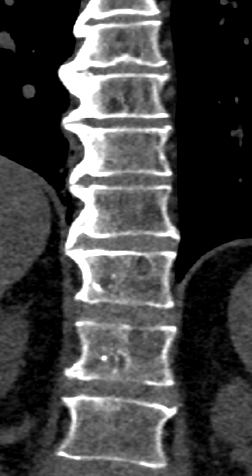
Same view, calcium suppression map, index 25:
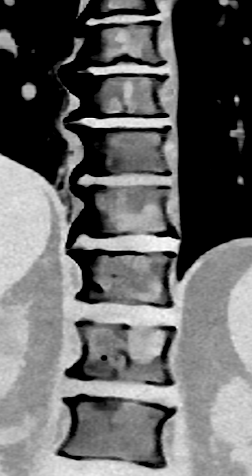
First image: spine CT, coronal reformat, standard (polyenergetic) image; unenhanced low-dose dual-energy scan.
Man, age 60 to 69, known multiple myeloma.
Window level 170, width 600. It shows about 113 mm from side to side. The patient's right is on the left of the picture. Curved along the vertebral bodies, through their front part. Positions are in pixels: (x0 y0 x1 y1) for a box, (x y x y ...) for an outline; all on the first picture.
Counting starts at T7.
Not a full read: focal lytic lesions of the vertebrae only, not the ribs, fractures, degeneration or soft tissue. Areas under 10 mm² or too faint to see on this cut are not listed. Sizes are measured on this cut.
Levels shown: T7 to L2.
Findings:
| Label | Size on this cut | Position |
|---|---|---|
| focal osteolytic lesion | 1.0 x 0.5 cm | seen as 2 separate areas, of which the first was measured, (119 45 140 56) and (115 29 127 43) |
| focal osteolytic lesion | 1.6 x 1.2 cm | outline (124 82 129 82 131 84 131 96 129 100 133 103 134 109 133 111 121 109 115 112 109 112 109 102 112 98 116 98 121 102 126 100 124 97 126 92) |
| focal osteolytic lesion | 0.5 x 0.4 cm | (100 279 110 288) |
| focal osteolytic lesion | 0.6 x 0.3 cm | (134 257 145 266) |